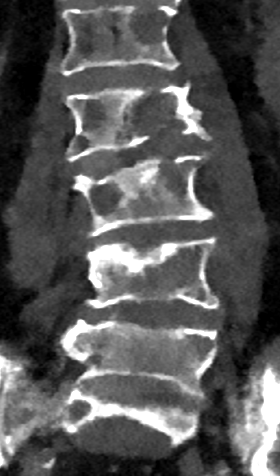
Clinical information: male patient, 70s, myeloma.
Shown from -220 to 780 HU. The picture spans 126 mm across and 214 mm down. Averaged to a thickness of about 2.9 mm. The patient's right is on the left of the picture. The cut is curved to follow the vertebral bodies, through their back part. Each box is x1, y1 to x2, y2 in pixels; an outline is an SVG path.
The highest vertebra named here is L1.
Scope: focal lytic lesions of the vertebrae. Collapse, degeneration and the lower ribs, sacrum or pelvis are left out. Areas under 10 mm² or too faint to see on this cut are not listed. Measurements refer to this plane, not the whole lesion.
Spine CT, coronal reformat, virtual monoenergetic reconstruction at 40 keV; low-dose, no contrast.
Levels shown: L1 to L5.
Lesions:
Focal lytic lesion, 15 x 8 mm, at x1=76 y1=24 x2=93 y2=57.
Focal lytic lesion, 17 x 14 mm, at x1=130 y1=10 x2=166 y2=42.
Focal lytic lesion, 15 x 9 mm, seen as 2 separate areas, of which the first was measured, x1=82 y1=100 x2=103 y2=130 and x1=77 y1=136 x2=89 y2=150.
Focal lytic lesion, 32 x 20 mm, outline M151 91L174 97L173 116L185 127L181 130L159 129L149 135L133 133L131 138L117 137L122 128L127 130L131 127L124 123L123 117L125 115L130 117L134 103L146 98Z.
Focal lytic lesion, 15 x 14 mm, at x1=91 y1=184 x2=122 y2=215.
Focal lytic lesion, 19 x 14 mm, at x1=158 y1=160 x2=189 y2=197.
Focal lytic lesion, 35 x 16 mm, seen as 2 separate areas, of which the first was measured, outline M196 245L200 248V259L193 282L182 287H172L164 282L152 289L150 295H144L143 289L137 290L132 286L133 278L137 276L143 280L147 278L146 268L159 267L176 256L180 249H191Z and x1=198 y1=287 x2=205 y2=299.
Focal lytic lesion, 6 x 3 mm, at x1=93 y1=354 x2=101 y2=365.
Focal lytic lesion, 11 x 7 mm, at x1=190 y1=336 x2=211 y2=352.